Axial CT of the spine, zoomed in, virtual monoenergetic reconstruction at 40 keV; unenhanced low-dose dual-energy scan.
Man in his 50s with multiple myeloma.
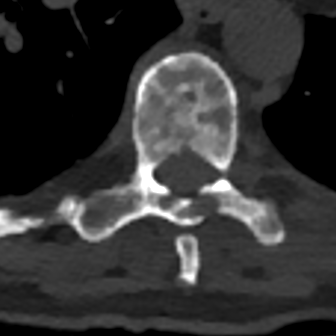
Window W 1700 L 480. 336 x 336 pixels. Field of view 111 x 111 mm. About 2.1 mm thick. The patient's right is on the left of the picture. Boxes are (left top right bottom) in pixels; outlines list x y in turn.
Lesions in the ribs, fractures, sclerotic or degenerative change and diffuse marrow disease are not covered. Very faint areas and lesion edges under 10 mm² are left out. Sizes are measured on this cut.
The slice lies in the thoracic spine.
The slice cuts parts of T8 and T9.
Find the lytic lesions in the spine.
[{"label": "lytic lesion", "size": "1.5 x 0.6 cm", "location": "seen as 3 separate areas, of which the first was measured, outline (161 68 170 71 195 68 202 72 202 76 172 87 161 85 159 82), outline (219 107 225 107 229 113 229 128 223 131 212 120 198 119 199 113 211 112) and (204 80 223 97)"},
{"label": "lytic lesion", "size": "0.9 x 0.7 cm", "location": "outline (197 195 209 195 217 202 212 214 192 214 192 205)"}]